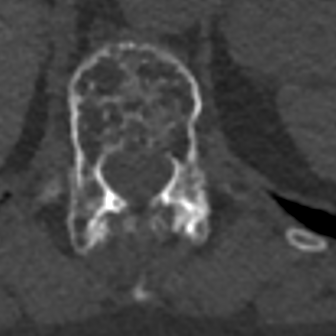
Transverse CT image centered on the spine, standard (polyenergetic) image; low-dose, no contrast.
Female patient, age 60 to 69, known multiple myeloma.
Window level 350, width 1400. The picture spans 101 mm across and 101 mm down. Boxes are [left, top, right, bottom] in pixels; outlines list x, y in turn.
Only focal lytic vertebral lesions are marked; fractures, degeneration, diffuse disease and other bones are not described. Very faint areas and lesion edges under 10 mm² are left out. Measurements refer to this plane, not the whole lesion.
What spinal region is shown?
Thoracic and lumbar spine.
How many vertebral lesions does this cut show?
Two lytic lesions.
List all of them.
Lytic lesion, 19 mm, seen as 4 separate areas, of which the first was measured, outline [84, 105, 98, 109, 104, 120, 110, 116, 110, 107, 114, 106, 121, 119, 117, 127, 110, 125, 96, 136, 99, 155, 94, 163, 87, 161, 81, 146, 81, 129, 86, 126, 81, 110], [77, 60, 125, 95], outline [159, 66, 174, 71, 172, 85, 187, 84, 192, 105, 186, 114, 182, 113, 181, 103, 177, 99, 168, 108, 154, 104, 161, 94, 160, 89, 169, 82, 164, 78, 143, 78, 139, 72, 143, 67, 154, 69] and [126, 99, 148, 114].
Lytic lesion, 11 mm, at [163, 125, 187, 160].